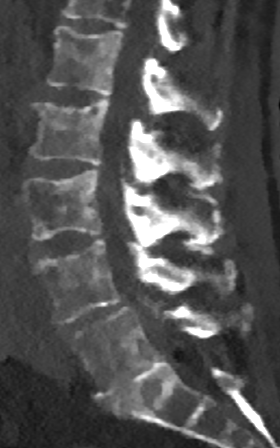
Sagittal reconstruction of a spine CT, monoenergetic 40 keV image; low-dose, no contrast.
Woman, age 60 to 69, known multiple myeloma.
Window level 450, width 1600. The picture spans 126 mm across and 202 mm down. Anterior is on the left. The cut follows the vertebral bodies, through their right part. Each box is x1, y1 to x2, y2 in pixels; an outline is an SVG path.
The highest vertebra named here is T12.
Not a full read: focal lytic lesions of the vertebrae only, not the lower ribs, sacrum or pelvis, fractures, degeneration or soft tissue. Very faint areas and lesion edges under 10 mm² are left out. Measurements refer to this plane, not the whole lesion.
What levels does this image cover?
Vertebrae in view: T12 to L5.
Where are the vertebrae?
T12: x1=62 y1=0 x2=187 y2=50; L1: x1=47 y1=25 x2=220 y2=128; L2: x1=32 y1=101 x2=220 y2=187; L3: x1=23 y1=171 x2=222 y2=245; L4: x1=36 y1=241 x2=235 y2=322; L5: x1=73 y1=307 x2=252 y2=389
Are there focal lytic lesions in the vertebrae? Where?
- Partly shown focal lytic lesion, at x1=104 y1=0 x2=123 y2=17.
- 8 by 5 mm focal lytic lesion, at x1=171 y1=20 x2=181 y2=35.
- 9 by 6 mm focal lytic lesion, in 2 parts (size of the first), x1=77 y1=40 x2=94 y2=53 and x1=60 y1=31 x2=74 y2=41.
- 22 by 14 mm focal lytic lesion, in 3 parts (size of the first), x1=30 y1=185 x2=61 y2=229, x1=66 y1=208 x2=78 y2=223 and x1=67 y1=192 x2=79 y2=203.
- 8 by 7 mm focal lytic lesion, at x1=45 y1=267 x2=59 y2=283.